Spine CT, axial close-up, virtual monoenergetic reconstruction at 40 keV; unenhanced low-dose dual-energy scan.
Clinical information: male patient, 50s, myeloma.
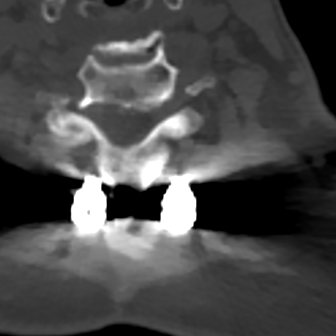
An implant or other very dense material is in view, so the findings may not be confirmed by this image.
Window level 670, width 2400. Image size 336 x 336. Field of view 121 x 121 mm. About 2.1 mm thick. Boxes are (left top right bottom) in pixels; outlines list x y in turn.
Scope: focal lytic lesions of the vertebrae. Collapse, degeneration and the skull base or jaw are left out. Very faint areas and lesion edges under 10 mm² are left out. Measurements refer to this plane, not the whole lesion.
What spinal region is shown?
Cervical spine.
The slice cuts parts of C5, C6 and C7.
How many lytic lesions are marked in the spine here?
Two focal lytic lesions.
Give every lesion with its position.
8 mm focal lytic lesion, at (115 86 135 100).
8 mm focal lytic lesion, at (147 66 168 81).